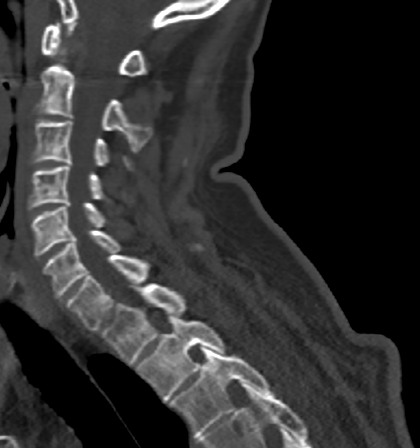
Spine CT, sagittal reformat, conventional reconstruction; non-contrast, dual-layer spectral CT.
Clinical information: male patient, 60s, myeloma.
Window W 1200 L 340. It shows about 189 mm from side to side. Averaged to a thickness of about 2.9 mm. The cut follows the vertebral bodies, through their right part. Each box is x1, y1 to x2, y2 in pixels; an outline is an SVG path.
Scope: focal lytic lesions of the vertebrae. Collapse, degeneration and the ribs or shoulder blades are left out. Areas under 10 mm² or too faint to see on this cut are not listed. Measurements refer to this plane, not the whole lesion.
Levels shown: C1 to T5.
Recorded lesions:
| Label | Size on this cut | Position |
|---|---|---|
| focal osteolytic lesion | 7 mm | x1=40 y1=175 x2=53 y2=182 |
| focal osteolytic lesion | 16 mm, mean about 110 HU | x1=107 y1=312 x2=134 y2=337 |
| focal osteolytic lesion | 8 mm | x1=233 y1=421 x2=242 y2=435 |